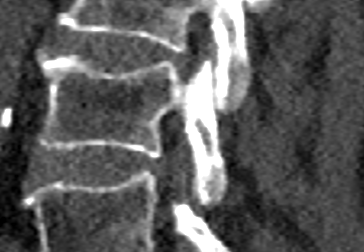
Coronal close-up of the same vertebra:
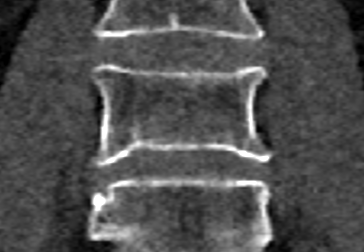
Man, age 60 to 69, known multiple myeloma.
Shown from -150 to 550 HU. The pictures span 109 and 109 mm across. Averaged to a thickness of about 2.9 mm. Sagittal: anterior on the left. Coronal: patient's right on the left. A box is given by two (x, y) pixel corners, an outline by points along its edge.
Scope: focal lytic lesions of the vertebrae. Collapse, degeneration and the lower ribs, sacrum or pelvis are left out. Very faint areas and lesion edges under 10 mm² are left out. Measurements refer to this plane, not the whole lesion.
Two enlarged CT reformats of a vertebra, sagittal then coronal, standard (polyenergetic) image; low-dose technique without contrast.
Region: lumbar spine.
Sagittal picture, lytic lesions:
11 x 7 mm osteolytic lesion, at (106, 85)-(142, 108).
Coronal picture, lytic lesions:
Osteolytic lesion, partly visible, at (179, 0)-(215, 24). 9 x 7 mm osteolytic lesion, at (211, 85)-(239, 108). 13 x 9 mm osteolytic lesion, at (168, 209)-(206, 240).
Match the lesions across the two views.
The lesion at (106, 85)-(142, 108) (sagittal) is the one at (211, 85)-(239, 108) (coronal): 11 mm front to back, 8 mm side to side, 7 mm tall.